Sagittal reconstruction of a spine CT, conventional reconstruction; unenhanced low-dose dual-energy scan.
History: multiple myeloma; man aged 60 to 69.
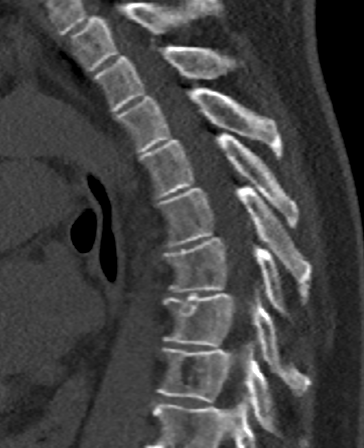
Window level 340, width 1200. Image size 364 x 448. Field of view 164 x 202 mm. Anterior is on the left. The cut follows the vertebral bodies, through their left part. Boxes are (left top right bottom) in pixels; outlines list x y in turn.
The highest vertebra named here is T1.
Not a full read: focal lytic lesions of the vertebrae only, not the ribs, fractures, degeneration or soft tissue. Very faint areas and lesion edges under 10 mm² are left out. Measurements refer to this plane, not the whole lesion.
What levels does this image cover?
The image shows T1 to T10.
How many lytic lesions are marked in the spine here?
Three lytic lesions.
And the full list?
- 1.5 x 0.8 cm lytic lesion, outline (186 357 193 357 196 362 197 366 193 369 193 372 198 380 197 388 193 388 188 383 184 384 182 380 181 366); mean about 0 HU.
- Partly shown lytic lesion, at (175 441 189 447).
- 0.8 x 0.5 cm lytic lesion, at (185 417 195 435).